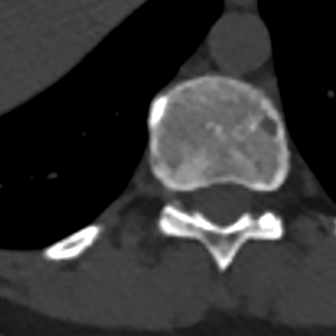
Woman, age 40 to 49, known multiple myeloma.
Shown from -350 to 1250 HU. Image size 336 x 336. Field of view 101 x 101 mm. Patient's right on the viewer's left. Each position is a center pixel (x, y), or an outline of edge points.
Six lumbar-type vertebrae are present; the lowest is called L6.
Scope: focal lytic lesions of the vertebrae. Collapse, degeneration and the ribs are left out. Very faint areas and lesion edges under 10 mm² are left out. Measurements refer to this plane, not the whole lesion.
Spine CT, axial close-up, virtual monoenergetic reconstruction at 40 keV; low-dose, no contrast.
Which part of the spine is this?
Region: thoracic spine.
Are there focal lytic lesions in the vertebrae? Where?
6 x 4 mm focal lytic lesion, at center (269, 125).